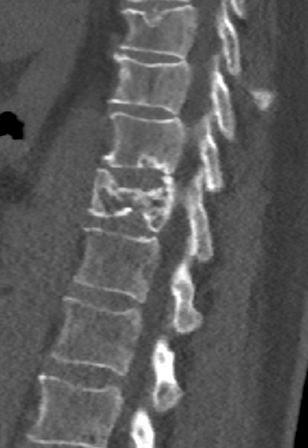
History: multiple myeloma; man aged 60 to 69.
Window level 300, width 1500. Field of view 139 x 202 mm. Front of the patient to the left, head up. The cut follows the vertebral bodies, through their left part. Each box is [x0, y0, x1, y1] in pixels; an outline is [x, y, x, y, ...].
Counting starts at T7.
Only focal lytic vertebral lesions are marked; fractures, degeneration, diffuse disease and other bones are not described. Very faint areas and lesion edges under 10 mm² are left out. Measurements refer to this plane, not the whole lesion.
Sagittal reconstruction of a spine CT, conventional reconstruction; unenhanced low-dose dual-energy scan.
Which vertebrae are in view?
The image shows T7 to L2.
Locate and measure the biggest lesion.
Lytic lesion, 15 x 9 mm, outline [102, 190, 104, 190, 108, 196, 114, 197, 118, 202, 129, 201, 130, 205, 121, 206, 117, 209, 112, 208, 111, 213, 109, 213, 103, 205, 103, 200, 101, 198].
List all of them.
- Lytic lesion, 9 x 3 mm, at [149, 72, 156, 91].
- Lytic lesion, 15 x 9 mm, outline [102, 190, 104, 190, 108, 196, 114, 197, 118, 202, 129, 201, 130, 205, 121, 206, 117, 209, 112, 208, 111, 213, 109, 213, 103, 205, 103, 200, 101, 198].